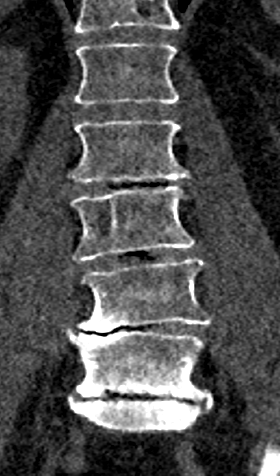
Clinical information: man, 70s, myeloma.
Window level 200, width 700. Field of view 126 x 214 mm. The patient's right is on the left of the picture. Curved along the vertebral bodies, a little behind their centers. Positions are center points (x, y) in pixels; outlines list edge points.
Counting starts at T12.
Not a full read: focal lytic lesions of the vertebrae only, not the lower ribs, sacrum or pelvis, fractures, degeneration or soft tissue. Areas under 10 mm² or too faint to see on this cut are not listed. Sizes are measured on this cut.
Coronal reconstruction of a spine CT, standard (polyenergetic) image; low-dose, no contrast.
The image shows T12 to L5.
Recorded lesions:
[{"label": "focal lytic lesion", "size": "partly visible", "location": "outline (139, 0) (160, 0) (159, 4) (162, 7) (162, 10) (151, 8) (149, 16) (141, 15) (137, 10) (137, 3)"},
{"label": "focal lytic lesion", "size": "15 x 9 mm", "location": "outline (107, 201) (108, 216) (110, 218) (108, 222) (108, 234) (101, 234) (96, 229) (93, 229) (90, 224) (95, 222) (98, 217) (98, 212) (101, 210) (98, 207) (101, 207) (103, 203)"},
{"label": "focal lytic lesion", "size": "9 x 5 mm", "location": "center (162, 211)"}]